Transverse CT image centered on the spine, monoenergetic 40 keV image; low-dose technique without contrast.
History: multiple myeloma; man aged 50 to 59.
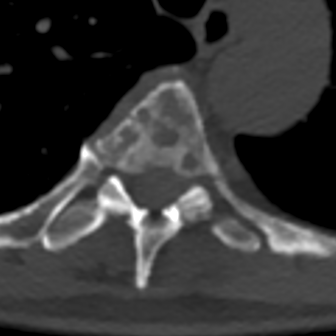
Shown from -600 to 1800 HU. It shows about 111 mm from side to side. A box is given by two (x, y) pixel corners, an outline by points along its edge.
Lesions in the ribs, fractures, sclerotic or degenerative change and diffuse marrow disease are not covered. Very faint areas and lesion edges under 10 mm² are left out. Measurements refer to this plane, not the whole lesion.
The slice lies in the thoracic spine.
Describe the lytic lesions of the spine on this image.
20 x 12 mm focal lytic lesion, in 3 parts (size of the first), (152, 89)-(191, 147), outline (124, 128) (130, 129) (138, 135) (138, 138) (129, 144) (120, 153) (120, 158) (114, 162) (112, 160) (114, 149) (122, 140) (120, 132) and (136, 109)-(150, 126). 6 x 5 mm focal lytic lesion, at (181, 153)-(197, 171).
Summary: two focal lytic lesions. The largest measures 20 x 12 mm.